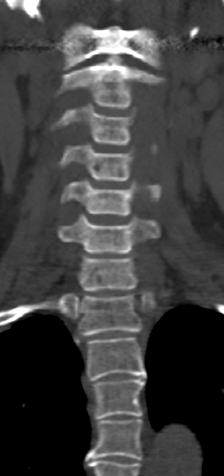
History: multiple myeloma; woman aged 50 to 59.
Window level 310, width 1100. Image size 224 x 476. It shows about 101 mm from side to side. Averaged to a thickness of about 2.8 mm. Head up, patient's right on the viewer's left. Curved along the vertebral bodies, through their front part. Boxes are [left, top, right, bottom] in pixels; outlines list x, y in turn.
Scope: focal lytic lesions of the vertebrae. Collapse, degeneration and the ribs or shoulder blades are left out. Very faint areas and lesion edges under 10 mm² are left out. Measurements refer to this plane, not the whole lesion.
Coronal CT reformat of the spine, standard (polyenergetic) image; non-contrast, dual-layer spectral CT.
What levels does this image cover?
The image shows C1 to T5.
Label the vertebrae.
C1: [59, 25, 158, 68]; C2: [63, 56, 160, 108]; C3: [61, 106, 131, 144]; C4: [59, 146, 131, 180]; C5: [61, 180, 160, 215]; C6: [59, 216, 160, 253]; C7: [79, 258, 136, 290]; T1: [77, 296, 142, 335]; T2: [86, 337, 146, 379]; T3: [94, 380, 144, 418]; T4: [86, 420, 142, 459]; T5: [89, 461, 139, 475]
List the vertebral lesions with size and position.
- Lytic lesion, 8 by 4 mm, at [86, 268, 98, 281].